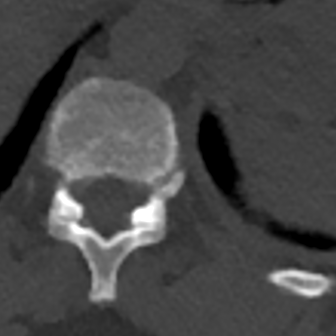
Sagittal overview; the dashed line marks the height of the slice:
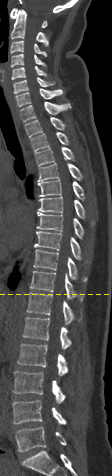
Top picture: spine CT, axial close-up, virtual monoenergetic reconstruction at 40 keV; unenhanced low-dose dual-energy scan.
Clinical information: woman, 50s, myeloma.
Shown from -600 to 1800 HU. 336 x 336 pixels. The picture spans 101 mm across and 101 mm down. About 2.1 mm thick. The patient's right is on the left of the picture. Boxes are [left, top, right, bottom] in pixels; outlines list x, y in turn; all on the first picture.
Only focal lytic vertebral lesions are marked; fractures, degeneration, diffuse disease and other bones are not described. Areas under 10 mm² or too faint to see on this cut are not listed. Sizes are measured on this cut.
The slice cuts parts of T11 and T12.
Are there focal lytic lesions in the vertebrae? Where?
No lytic lesion was outlined on this cut.